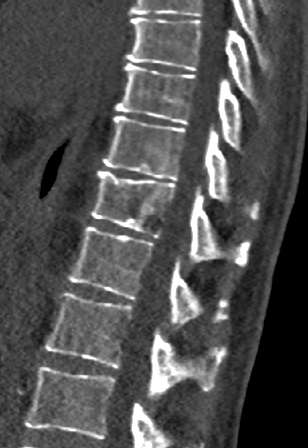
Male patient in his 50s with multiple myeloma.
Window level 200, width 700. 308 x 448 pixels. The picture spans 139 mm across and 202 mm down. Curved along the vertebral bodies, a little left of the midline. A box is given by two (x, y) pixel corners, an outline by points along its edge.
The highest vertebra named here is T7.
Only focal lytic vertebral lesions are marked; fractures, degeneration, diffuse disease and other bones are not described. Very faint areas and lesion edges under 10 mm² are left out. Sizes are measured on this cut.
Spine CT, sagittal reformat, conventional image; non-contrast, dual-layer spectral CT.
Vertebrae in view: T7 to L2.
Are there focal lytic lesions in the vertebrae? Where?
- Focal lytic lesion, 10 by 6 mm, at (128, 195)-(141, 217).
- Focal lytic lesion, 10 by 8 mm, at (144, 214)-(160, 234).
- Focal lytic lesion, 7 by 5 mm, at (84, 261)-(95, 271).
- Focal lytic lesion, 5 by 3 mm, at (64, 335)-(72, 345).